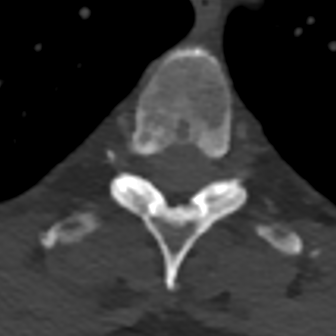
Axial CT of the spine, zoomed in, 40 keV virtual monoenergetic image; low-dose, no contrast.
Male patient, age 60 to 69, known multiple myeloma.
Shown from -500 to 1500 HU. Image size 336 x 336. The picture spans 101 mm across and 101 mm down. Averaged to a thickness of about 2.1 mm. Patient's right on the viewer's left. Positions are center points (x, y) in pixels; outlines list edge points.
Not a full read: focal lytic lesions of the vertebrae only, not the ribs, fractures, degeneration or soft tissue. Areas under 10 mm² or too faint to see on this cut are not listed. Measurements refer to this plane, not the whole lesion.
Region: thoracic spine.
The slice cuts parts of T4 and T5.
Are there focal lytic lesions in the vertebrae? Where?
No lytic lesion is recorded on this cut.